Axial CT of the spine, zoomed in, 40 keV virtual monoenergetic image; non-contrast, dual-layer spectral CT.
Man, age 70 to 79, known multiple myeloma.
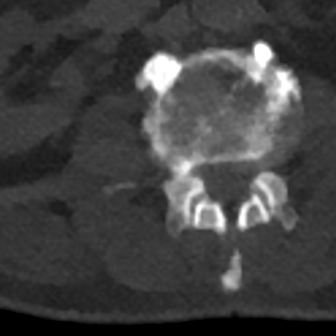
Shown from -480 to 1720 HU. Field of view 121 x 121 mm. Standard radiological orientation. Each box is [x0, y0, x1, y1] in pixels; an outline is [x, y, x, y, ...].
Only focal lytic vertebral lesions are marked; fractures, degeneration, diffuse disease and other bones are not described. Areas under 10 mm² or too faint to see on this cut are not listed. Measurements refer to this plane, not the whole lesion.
Lumbar spine.
Vertebra: [138, 42, 297, 233].
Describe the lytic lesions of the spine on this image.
Focal osteolytic lesion, 12 x 8 mm, outline [214, 66, 224, 72, 240, 73, 240, 78, 230, 86, 231, 92, 228, 93, 223, 87, 219, 87, 219, 81, 209, 75, 209, 70].